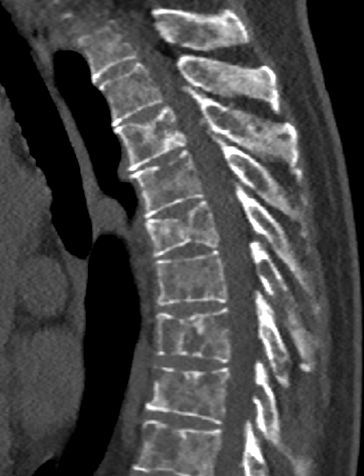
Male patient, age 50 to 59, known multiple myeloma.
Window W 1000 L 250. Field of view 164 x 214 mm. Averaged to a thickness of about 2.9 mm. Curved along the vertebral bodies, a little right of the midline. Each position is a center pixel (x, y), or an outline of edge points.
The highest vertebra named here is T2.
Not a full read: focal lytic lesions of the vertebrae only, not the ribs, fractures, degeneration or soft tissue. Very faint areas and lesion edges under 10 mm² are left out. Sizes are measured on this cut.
Sagittal reconstruction of a spine CT, conventional image; low-dose, no contrast.
Vertebrae in view: T2 to T10.
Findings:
| Finding | Size | Location |
|---|---|---|
| osteolytic lesion | partly shown | in 2 parts, outline (19, 0) (52, 0) (53, 4) (59, 0) (112, 0) (114, 7) (108, 13) (116, 16) (108, 22) (125, 32) (115, 32) (103, 25) (87, 33) (83, 30) (85, 22) (74, 21) (70, 28) (75, 36) (70, 42) (83, 52) (68, 50) (66, 46) (50, 39) (49, 31) (38, 25) (31, 18) (32, 15) (17, 4) and center (126, 38) |
| osteolytic lesion | 14 mm | in 2 parts (size of the first), center (138, 145) and center (162, 130) |
| osteolytic lesion | 16 mm | center (171, 168) |
| osteolytic lesion | 8 mm | center (173, 196) |
| osteolytic lesion | 9 mm | center (200, 220) |
| osteolytic lesion | 10 mm | in 2 parts (size of the first), center (169, 284) and center (182, 294) |
| osteolytic lesion | 6 mm | center (199, 292) |
| osteolytic lesion | 16 mm | in 2 parts (size of the first), center (199, 341) and center (171, 335) |
| osteolytic lesion | 8 mm | center (222, 321) |
| osteolytic lesion | 9 mm | in 6 parts (size of the first), center (209, 378), center (170, 394), center (203, 409), center (185, 406), center (194, 395) and center (178, 377) |
| osteolytic lesion | 6 mm | center (150, 430) |
| osteolytic lesion | 19 mm | center (165, 448) |